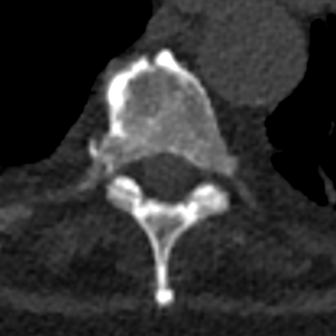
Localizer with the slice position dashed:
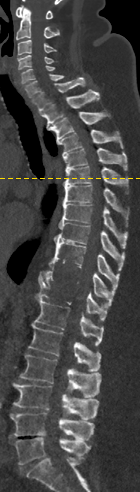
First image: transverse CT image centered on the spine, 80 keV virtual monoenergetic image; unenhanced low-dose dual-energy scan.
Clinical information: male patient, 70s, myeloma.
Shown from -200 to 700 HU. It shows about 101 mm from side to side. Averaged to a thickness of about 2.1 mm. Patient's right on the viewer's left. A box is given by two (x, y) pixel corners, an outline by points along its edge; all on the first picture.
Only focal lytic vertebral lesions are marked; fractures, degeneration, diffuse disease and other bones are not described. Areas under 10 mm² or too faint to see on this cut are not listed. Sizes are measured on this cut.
The slice cuts parts of T5 and T6.
Vertebra: (106, 52)-(226, 302).
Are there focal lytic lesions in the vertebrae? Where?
No lytic lesion is recorded on this cut.